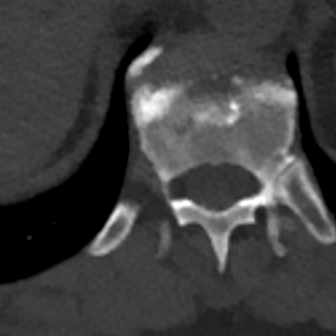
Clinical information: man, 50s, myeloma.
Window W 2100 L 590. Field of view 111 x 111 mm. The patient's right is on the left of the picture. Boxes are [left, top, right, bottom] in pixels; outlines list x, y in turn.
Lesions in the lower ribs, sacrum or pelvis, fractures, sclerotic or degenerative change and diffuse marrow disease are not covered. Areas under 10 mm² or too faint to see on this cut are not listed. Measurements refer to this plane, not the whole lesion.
Axial CT slice, enlarged on the vertebra, virtual monoenergetic reconstruction at 40 keV; low-dose, no contrast.
Region: thoracic and lumbar spine.
The vertebra's cross-section is at [131, 82, 296, 268].
Lesions:
No lytic lesion is recorded on this cut.